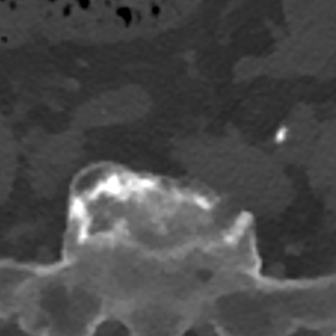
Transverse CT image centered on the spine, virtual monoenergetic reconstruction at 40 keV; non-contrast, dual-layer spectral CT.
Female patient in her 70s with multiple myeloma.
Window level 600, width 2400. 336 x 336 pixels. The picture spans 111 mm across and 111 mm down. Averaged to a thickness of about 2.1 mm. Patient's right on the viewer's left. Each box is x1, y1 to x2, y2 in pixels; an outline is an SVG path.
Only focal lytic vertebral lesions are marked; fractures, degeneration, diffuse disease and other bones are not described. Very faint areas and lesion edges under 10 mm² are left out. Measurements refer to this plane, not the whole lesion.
Lumbar spine.
Lesions:
No lytic lesion was outlined on this cut.